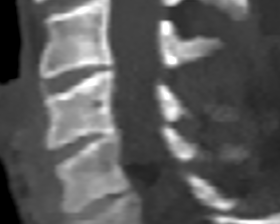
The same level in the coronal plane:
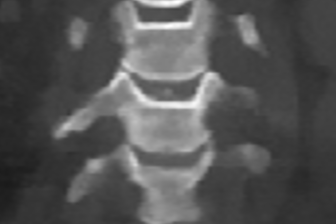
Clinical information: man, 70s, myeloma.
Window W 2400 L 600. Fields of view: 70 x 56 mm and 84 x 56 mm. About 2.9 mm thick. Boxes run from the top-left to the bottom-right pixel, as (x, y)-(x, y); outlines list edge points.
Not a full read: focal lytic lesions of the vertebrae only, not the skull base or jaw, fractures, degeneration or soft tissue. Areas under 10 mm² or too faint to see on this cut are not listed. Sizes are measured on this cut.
Two enlarged CT reformats of a vertebra, sagittal then coronal, monoenergetic 40 keV image; low-dose technique without contrast.
Region: cervical spine.
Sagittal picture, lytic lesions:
No focal lytic lesion is marked on this image.
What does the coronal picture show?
No focal lytic lesion is marked on this image.